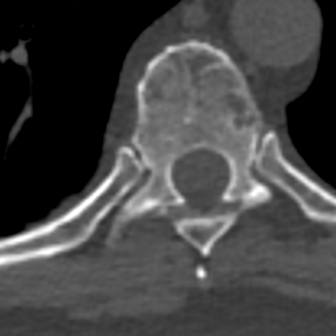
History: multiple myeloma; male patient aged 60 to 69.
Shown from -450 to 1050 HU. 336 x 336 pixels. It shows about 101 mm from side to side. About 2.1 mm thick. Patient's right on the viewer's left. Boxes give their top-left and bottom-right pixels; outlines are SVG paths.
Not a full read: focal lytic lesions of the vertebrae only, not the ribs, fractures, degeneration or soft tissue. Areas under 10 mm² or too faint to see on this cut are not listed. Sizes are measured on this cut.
Transverse CT image centered on the spine, standard (polyenergetic) image; unenhanced low-dose dual-energy scan.
Thoracic spine.
The vertebra's cross-section is at x1=122 y1=40 x2=268 y2=218.
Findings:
6 mm focal lytic lesion, at x1=145 y1=82 x2=163 y2=100. Focal lytic lesion, 12 mm, at x1=171 y1=53 x2=209 y2=73. Focal lytic lesion, 6 mm, at x1=226 y1=95 x2=242 y2=112.
Total: three focal lytic lesions. The largest measures 12 mm.